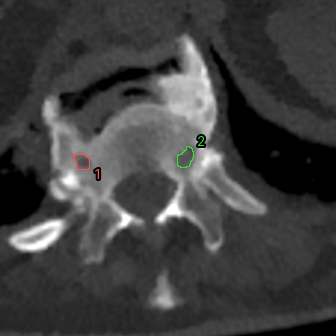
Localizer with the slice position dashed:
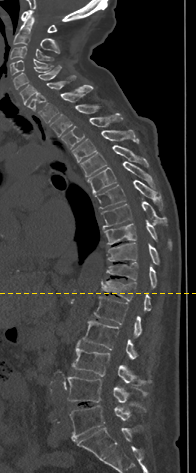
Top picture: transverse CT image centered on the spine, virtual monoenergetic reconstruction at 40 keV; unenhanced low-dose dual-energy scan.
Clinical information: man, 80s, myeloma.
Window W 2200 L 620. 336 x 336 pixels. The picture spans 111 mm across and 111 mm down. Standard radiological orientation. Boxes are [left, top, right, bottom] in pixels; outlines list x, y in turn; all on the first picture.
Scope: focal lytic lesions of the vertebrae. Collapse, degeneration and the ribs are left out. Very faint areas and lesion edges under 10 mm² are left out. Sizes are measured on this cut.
Levels in the slice: T11 and T12.
Vertebra: [45, 41, 221, 263].
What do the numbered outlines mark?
1. 0.6 x 0.4 cm focal lytic lesion, at [74, 155, 88, 168].
2. 0.7 x 0.4 cm focal lytic lesion, at [178, 147, 192, 166].